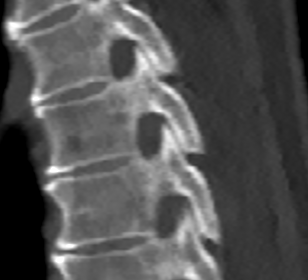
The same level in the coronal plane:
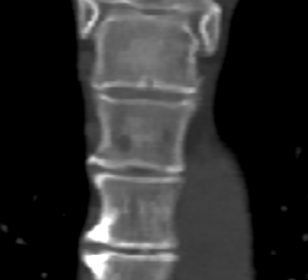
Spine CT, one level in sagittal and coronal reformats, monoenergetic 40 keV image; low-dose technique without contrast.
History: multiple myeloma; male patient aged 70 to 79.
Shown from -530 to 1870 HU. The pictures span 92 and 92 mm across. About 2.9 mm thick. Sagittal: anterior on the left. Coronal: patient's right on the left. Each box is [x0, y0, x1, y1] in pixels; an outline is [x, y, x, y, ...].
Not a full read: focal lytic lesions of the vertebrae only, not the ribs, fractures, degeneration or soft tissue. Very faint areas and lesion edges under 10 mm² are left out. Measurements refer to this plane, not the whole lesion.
Thoracic spine.
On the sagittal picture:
6 x 4 mm osteolytic lesion, at [67, 136, 82, 152].
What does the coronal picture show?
6 x 5 mm osteolytic lesion, at [115, 135, 130, 152].
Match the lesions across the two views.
Sagittal [67, 136, 82, 152] matches coronal [115, 135, 130, 152]; AP 5 mm, transverse 5 mm, craniocaudal 5 mm.